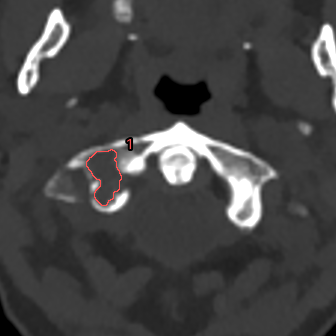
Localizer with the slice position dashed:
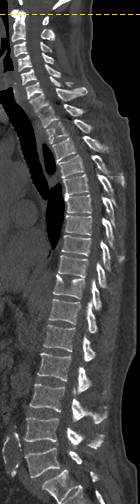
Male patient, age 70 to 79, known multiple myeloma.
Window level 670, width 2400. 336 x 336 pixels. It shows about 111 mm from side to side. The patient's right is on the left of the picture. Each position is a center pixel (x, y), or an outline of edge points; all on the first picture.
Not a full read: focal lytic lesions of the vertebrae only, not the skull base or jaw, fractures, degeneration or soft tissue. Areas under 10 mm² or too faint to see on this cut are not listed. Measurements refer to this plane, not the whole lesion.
Top picture: transverse CT image centered on the spine, monoenergetic 40 keV image; unenhanced low-dose dual-energy scan.
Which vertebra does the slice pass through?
Levels in the slice: C1 and C2.
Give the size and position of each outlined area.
1. 18 by 10 mm focal osteolytic lesion, at center (103, 177).